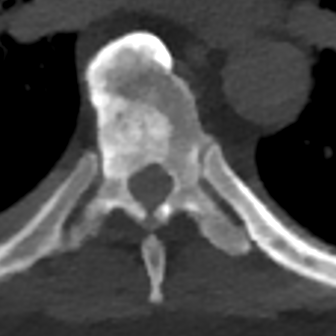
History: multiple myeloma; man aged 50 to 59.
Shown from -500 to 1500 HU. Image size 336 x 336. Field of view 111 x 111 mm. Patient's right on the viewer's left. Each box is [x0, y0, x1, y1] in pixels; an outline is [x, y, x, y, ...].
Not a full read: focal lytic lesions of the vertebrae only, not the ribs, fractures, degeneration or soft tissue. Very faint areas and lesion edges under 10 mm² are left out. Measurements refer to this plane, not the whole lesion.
Axial CT slice, enlarged on the vertebra, 40 keV virtual monoenergetic image; unenhanced low-dose dual-energy scan.
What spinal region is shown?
Thoracic spine.
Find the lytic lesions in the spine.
No lytic lesion is recorded on this cut.